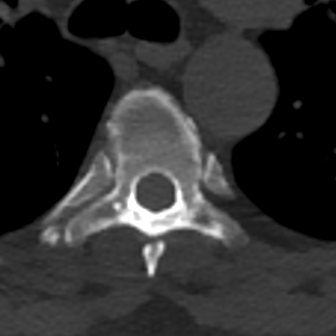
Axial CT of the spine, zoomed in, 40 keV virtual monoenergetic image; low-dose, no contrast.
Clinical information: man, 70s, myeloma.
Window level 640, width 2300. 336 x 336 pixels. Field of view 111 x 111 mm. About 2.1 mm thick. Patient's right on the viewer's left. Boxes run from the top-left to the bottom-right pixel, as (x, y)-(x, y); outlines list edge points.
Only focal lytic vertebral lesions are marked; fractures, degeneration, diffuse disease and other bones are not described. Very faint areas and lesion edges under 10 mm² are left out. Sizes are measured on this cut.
Thoracic spine.
The slice cuts parts of T5 and T6.
The vertebra's cross-section is at (65, 129)-(241, 243).
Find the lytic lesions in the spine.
No lytic lesion was outlined on this cut.